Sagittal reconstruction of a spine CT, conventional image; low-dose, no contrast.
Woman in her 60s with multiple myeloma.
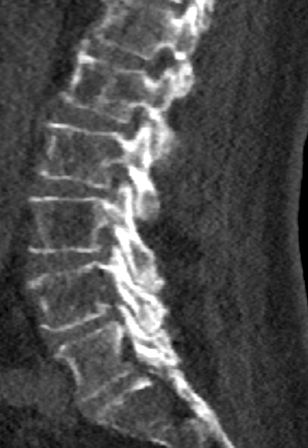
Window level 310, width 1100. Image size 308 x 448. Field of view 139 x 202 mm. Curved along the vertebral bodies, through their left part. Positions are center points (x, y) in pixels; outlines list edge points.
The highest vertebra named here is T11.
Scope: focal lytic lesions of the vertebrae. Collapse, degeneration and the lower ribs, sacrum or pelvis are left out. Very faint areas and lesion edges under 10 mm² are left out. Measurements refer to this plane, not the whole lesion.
Vertebrae in view: T11 to L5.
Recorded lesions:
| Label | Size on this cut | Position |
|---|---|---|
| focal osteolytic lesion | 12 x 6 mm, about 40 HU inside | center (130, 23) |
| focal osteolytic lesion | 17 x 9 mm, about 30 HU inside | seen as 2 separate areas, of which the first was measured, outline (98, 68) (98, 74) (103, 79) (100, 90) (87, 101) (83, 101) (78, 97) (76, 90) (82, 82) (93, 79) and outline (119, 74) (128, 77) (129, 90) (133, 92) (135, 96) (133, 98) (119, 97) (116, 100) (118, 106) (110, 106) (110, 104) (116, 100) (110, 98) (108, 95) (113, 93) (116, 89) (118, 81) (117, 76) |
| focal osteolytic lesion | 32 x 16 mm, about 70 HU inside | outline (76, 134) (83, 135) (93, 149) (97, 148) (102, 141) (113, 141) (120, 148) (120, 155) (100, 157) (93, 166) (88, 161) (80, 162) (71, 174) (67, 174) (62, 166) (75, 161) (73, 150) (65, 157) (66, 159) (59, 160) (54, 165) (51, 163) (54, 159) (63, 157) (58, 142) (60, 140) (72, 142) (73, 136) |
| focal osteolytic lesion | 26 x 21 mm, about 10 HU inside | outline (62, 201) (91, 203) (90, 211) (94, 222) (89, 233) (79, 244) (63, 244) (60, 248) (54, 248) (54, 242) (49, 237) (54, 221) (45, 215) (53, 211) (54, 202) |
| focal osteolytic lesion | 30 x 16 mm, about 40 HU inside | outline (95, 268) (102, 270) (105, 274) (105, 283) (100, 284) (97, 281) (94, 284) (96, 289) (93, 294) (93, 309) (88, 307) (82, 310) (73, 304) (57, 311) (50, 309) (51, 304) (59, 294) (65, 293) (78, 277) (84, 273) (89, 273) |
| focal osteolytic lesion | 12 x 6 mm, about 60 HU inside | center (79, 357) |